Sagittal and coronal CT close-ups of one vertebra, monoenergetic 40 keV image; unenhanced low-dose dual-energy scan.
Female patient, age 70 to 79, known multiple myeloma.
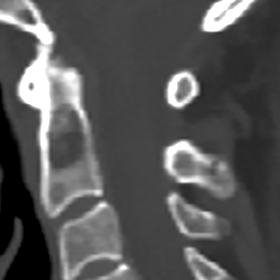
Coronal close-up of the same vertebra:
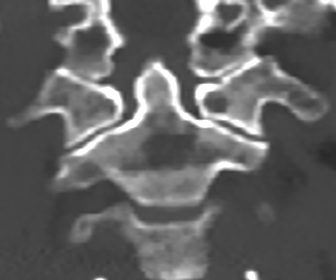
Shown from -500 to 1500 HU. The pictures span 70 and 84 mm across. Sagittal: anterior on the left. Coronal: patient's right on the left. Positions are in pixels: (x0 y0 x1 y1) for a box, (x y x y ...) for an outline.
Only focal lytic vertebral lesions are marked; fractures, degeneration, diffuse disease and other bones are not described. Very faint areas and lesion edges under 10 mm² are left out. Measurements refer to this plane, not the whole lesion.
The pictures show the cervical spine.
The pictures are centered on C2. Also in view: C1, C3 and C4.
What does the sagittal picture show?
Lytic lesion, 12 x 8 mm, at (49 126 82 167).
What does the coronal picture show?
Lytic lesion, 25 x 10 mm, outline (189 126 192 126 191 132 198 145 219 151 216 158 209 162 187 162 181 167 167 166 155 170 127 170 122 167 125 163 145 161 142 145 158 129 169 134 183 134).
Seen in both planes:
The lesion at (49 126 82 167) (sagittal) is the one at (122 126 219 170) (coronal): 8 mm front to back, 24 mm side to side, 11 mm tall.